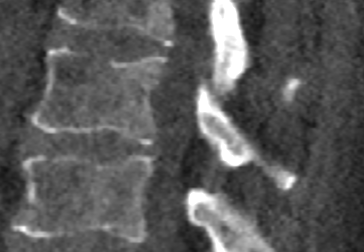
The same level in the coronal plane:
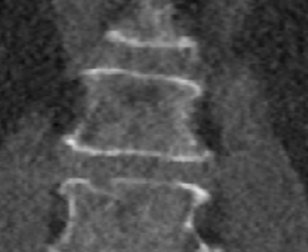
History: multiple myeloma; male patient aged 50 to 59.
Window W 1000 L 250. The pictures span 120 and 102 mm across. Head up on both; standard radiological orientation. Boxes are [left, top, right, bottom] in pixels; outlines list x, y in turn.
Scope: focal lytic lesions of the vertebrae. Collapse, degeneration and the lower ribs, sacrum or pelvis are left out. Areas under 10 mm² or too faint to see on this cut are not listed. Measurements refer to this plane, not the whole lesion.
Two enlarged CT reformats of a vertebra, sagittal then coronal, conventional image; unenhanced low-dose dual-energy scan.
Region: lumbar spine.
The pictures are centered on L2. Also in view: L1 and L3.
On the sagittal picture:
[{"label": "osteolytic lesion", "size": "partly shown", "location": "[81, 0, 94, 9]"},
{"label": "osteolytic lesion", "size": "12 mm", "location": "[56, 57, 89, 87]", "density": "mean about 10 HU"}]
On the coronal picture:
[{"label": "osteolytic lesion", "size": "10 mm", "location": "[81, 116, 100, 144]", "density": "mean about 20 HU"},
{"label": "osteolytic lesion", "size": "14 mm", "location": "[119, 82, 157, 109]", "density": "mean about 0 HU"},
{"label": "osteolytic lesion", "size": "12 mm", "location": "[75, 184, 107, 218]", "density": "mean about 100 HU"},
{"label": "osteolytic lesion", "size": "partly shown", "location": "[184, 234, 202, 251]"}]
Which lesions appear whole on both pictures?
Sagittal [56, 57, 89, 87] matches coronal [119, 82, 157, 109]; AP 11 mm, transverse 13 mm, craniocaudal 10 mm.